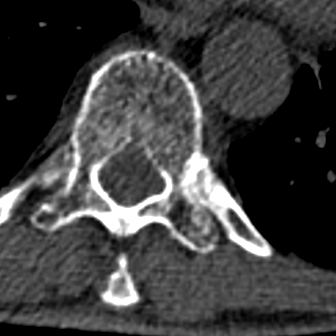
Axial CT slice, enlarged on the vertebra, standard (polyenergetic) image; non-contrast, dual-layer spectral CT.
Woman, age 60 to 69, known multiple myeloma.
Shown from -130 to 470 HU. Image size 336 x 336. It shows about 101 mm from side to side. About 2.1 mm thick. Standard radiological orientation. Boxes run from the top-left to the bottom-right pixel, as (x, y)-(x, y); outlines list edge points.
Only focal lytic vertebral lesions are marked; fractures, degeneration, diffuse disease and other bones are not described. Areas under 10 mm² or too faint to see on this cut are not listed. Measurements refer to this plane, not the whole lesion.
Thoracic spine.
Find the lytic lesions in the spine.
6 by 3 mm focal lytic lesion, at (120, 71)-(134, 86).
Total: one focal lytic lesion.